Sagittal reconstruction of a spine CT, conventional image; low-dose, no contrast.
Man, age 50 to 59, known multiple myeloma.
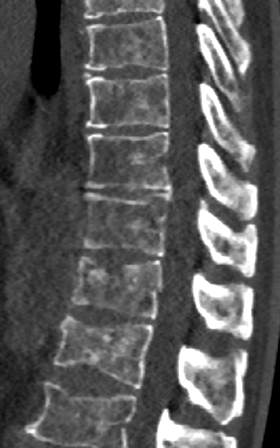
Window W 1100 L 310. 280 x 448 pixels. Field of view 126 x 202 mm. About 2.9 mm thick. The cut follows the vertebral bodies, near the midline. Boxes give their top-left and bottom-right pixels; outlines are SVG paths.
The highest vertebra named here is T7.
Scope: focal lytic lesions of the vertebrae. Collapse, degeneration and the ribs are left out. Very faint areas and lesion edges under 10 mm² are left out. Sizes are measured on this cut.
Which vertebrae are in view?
Levels shown: T7 to L2.
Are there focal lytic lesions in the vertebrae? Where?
17 mm lytic lesion, in 2 parts (size of the first), x1=94 y1=28 x2=122 y2=60 and x1=135 y1=28 x2=149 y2=40.
18 mm lytic lesion, in 2 parts (size of the first), x1=96 y1=92 x2=132 y2=122 and x1=145 y1=84 x2=164 y2=113.
26 mm lytic lesion, in 2 parts (size of the first), outline M99 141L116 144L130 141L132 149L125 159L132 165L130 167L140 170L142 175L138 178L131 177L125 183L103 181L95 175L98 156L94 150V143Z and x1=147 y1=150 x2=157 y2=155.
23 mm lytic lesion, in 2 parts (size of the first), outline M98 201H104L108 206V214L104 220L107 224L112 223L117 216L115 208L119 204L129 205L131 209L137 210L143 215H136L125 222L129 230H121L108 225H103L94 210V206Z and x1=96 y1=230 x2=110 y2=242.
8 mm lytic lesion, at x1=82 y1=264 x2=97 y2=278.
7 mm lytic lesion, at x1=139 y1=297 x2=150 y2=307.
7 mm lytic lesion, at x1=135 y1=333 x2=144 y2=346.
6 mm lytic lesion, at x1=223 y1=385 x2=233 y2=396.
9 mm lytic lesion, in 2 parts (size of the first), x1=79 y1=406 x2=95 y2=424 and x1=51 y1=396 x2=69 y2=404.
Partly shown lytic lesion, in 2 parts, x1=102 y1=423 x2=123 y2=447 and x1=111 y1=401 x2=129 y2=421.